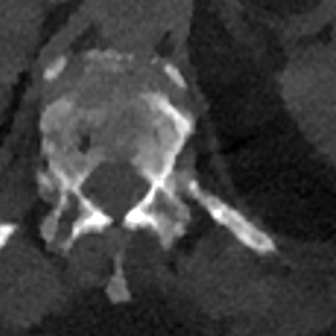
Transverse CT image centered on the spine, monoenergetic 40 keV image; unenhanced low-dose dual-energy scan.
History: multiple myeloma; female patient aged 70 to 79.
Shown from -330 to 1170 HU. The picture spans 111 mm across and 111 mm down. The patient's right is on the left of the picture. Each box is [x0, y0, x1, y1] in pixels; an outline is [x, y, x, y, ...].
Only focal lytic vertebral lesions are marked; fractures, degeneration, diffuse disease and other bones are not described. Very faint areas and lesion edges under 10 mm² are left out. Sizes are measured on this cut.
Thoracic spine.
Vertebra: [40, 90, 192, 250].
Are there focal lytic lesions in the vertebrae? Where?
Lytic lesion, 14 x 5 mm, outline [68, 196, 74, 196, 77, 199, 77, 217, 70, 224, 68, 235, 62, 235, 61, 217, 70, 207]. 6 x 4 mm lytic lesion, at [78, 134, 89, 151]. Lytic lesion, 7 x 4 mm, at [158, 196, 171, 214].
Total: three lytic lesions. Largest: 14 x 5 mm.